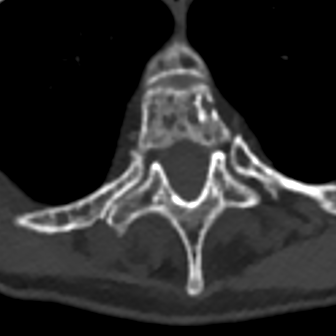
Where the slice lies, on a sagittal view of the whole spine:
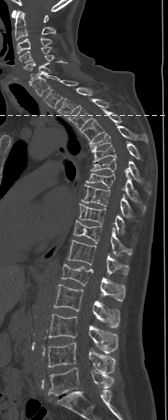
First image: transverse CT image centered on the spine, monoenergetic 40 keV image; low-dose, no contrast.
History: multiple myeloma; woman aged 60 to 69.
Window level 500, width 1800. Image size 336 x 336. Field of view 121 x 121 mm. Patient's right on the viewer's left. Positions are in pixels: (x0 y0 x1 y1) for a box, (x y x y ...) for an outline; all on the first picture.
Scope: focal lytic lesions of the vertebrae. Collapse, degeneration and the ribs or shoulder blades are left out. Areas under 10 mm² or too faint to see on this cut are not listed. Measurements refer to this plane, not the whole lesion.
The slice cuts parts of T2, T3 and T4.
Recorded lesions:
- Focal osteolytic lesion, 6 x 4 mm, at (180 56 195 68).
- Focal osteolytic lesion, 6 x 4 mm, seen as 3 separate areas, of which the first was measured, (163 114 176 128), (201 99 211 111) and (188 111 198 122).